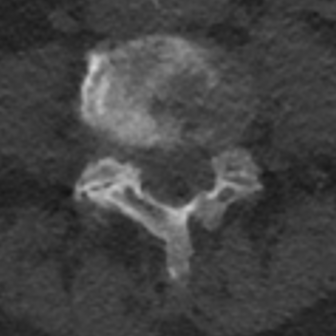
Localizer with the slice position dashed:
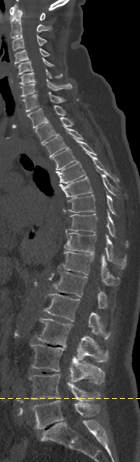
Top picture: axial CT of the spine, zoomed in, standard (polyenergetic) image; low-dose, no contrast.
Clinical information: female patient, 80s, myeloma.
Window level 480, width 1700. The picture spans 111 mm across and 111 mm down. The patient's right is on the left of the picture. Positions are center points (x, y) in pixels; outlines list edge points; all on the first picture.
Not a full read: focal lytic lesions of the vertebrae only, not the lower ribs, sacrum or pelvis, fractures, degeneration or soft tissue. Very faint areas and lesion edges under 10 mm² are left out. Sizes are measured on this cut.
The slice cuts parts of L4 and L5.
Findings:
No focal lytic lesion is marked on this image.